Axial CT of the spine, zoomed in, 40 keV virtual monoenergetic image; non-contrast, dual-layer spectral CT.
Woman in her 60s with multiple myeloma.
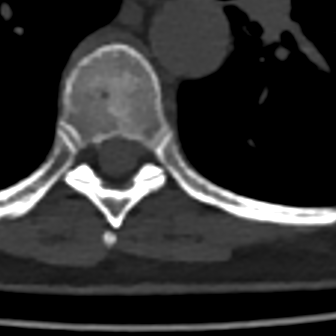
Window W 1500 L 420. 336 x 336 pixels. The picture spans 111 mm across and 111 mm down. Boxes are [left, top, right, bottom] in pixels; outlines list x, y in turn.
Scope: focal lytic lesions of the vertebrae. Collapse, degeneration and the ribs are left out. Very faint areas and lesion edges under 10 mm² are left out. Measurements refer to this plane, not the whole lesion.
Region: thoracic spine.
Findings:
| Finding | Size | Location |
|---|---|---|
| focal lytic lesion | 7 x 4 mm | [144, 119, 160, 139] |